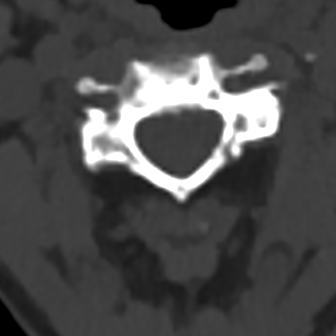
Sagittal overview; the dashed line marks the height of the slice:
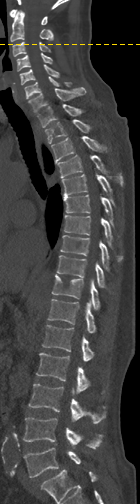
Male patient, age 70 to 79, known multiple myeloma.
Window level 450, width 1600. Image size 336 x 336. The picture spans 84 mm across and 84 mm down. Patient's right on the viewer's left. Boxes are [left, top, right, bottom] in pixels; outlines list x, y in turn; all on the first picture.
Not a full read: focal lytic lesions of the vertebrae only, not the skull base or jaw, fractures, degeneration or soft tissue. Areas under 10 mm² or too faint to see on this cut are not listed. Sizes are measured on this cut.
Top picture: axial CT slice, enlarged on the vertebra, monoenergetic 40 keV image; non-contrast, dual-layer spectral CT.
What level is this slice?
This is C3.
C3 lies at [77, 54, 281, 198].
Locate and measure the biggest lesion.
No lytic lesion was outlined on this cut.